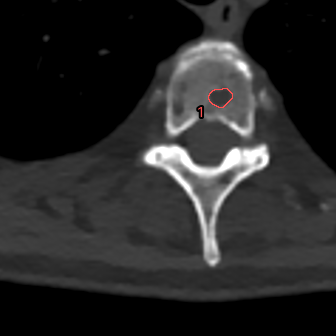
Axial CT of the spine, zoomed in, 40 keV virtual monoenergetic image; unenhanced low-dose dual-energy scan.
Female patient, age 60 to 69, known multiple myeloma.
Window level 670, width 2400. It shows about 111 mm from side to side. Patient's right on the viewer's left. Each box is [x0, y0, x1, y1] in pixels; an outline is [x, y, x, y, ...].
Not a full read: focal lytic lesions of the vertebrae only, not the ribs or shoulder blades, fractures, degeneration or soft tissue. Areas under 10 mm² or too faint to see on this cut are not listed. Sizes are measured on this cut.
Thoracic spine.
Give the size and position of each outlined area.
1. 8 x 6 mm focal lytic lesion, at [209, 89, 231, 106].